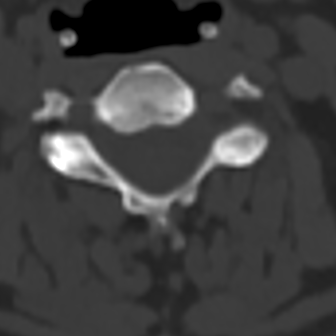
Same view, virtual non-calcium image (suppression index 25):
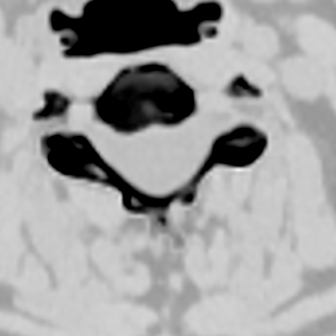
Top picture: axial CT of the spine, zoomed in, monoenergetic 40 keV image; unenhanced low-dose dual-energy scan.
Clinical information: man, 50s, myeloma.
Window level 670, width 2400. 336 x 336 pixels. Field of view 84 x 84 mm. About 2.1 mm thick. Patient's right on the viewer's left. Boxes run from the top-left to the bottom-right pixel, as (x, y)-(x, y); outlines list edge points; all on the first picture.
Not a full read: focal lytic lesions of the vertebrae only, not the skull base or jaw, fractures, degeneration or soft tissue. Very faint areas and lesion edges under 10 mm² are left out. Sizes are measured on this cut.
Region: cervical spine.
Level: C4.
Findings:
No lytic lesion was outlined on this cut.